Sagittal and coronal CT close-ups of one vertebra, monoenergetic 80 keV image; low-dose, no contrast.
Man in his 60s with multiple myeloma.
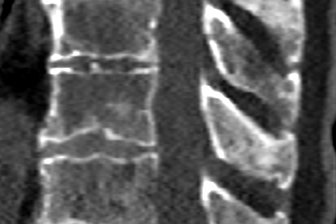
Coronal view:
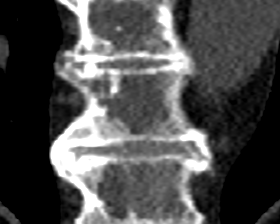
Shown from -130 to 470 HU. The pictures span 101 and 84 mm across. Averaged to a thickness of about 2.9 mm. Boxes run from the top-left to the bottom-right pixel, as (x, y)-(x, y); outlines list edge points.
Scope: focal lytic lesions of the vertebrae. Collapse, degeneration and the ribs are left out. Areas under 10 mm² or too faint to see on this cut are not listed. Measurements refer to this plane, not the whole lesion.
Region: thoracic spine.
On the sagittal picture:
Partly shown osteolytic lesion, at (67, 0)-(130, 51). Osteolytic lesion, 24 by 17 mm, at (60, 74)-(127, 132).
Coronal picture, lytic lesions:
Osteolytic lesion, partly shown, at (88, 0)-(155, 49). 21 by 18 mm osteolytic lesion, at (101, 74)-(168, 134).
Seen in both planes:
Sagittal (60, 74)-(127, 132) matches coronal (101, 74)-(168, 134); AP 20 mm, transverse 20 mm, craniocaudal 18 mm.